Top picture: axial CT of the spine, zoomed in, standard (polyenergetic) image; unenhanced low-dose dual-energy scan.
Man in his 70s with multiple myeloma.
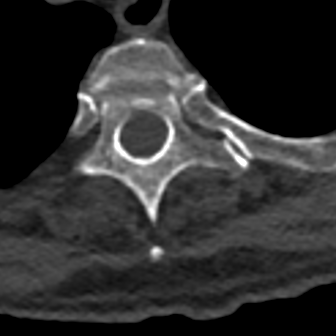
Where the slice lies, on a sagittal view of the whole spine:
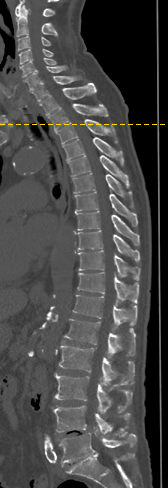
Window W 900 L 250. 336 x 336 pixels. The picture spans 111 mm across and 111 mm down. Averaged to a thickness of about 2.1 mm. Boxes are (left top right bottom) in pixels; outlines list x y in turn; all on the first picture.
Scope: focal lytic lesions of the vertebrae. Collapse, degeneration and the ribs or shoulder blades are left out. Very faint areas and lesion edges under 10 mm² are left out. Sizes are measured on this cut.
Levels in the slice: T2 and T3.
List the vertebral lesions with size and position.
No lytic lesion was outlined on this cut.